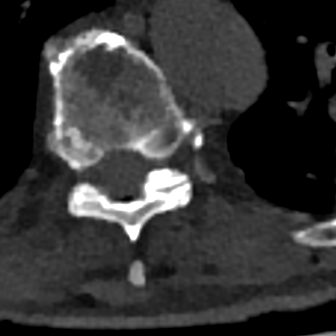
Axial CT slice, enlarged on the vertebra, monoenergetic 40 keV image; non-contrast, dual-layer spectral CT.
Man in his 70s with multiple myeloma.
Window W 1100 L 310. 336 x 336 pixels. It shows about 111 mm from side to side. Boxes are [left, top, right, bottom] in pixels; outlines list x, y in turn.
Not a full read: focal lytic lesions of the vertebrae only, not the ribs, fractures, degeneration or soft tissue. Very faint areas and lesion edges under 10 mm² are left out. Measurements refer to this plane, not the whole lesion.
Thoracic spine.
Vertebra: [50, 33, 191, 239].
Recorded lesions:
| Label | Size on this cut | Position |
|---|---|---|
| focal lytic lesion | 1.7 x 1.4 cm | outline [99, 45, 112, 54, 117, 53, 119, 49, 123, 57, 123, 70, 109, 84, 107, 91, 99, 91, 90, 85, 87, 82, 88, 78, 81, 76, 74, 69, 74, 64, 84, 59, 87, 51] |
| focal lytic lesion | 0.7 x 0.3 cm | [119, 92, 138, 105] |
| focal lytic lesion | 0.5 x 0.3 cm | [166, 132, 176, 144] |